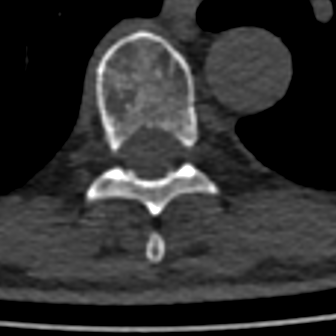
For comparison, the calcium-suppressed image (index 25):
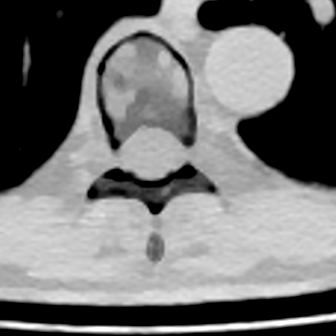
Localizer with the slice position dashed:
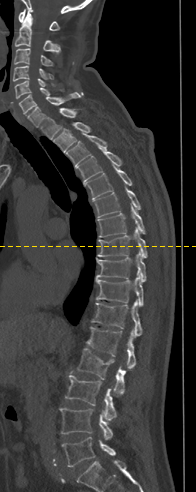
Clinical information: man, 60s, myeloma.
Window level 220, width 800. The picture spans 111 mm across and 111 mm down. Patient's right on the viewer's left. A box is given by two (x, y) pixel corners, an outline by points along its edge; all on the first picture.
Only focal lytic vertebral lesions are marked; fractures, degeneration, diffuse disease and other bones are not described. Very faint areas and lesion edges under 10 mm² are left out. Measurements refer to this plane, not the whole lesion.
First image: axial CT slice, enlarged on the vertebra, conventional image; low-dose technique without contrast.
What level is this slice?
Levels in the slice: T7 and T8.
The vertebra's cross-section is at (87, 31)-(217, 213).
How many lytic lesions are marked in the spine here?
Three focal osteolytic lesions.
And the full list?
- Focal osteolytic lesion, 13 x 10 mm, outline (109, 84) (113, 85) (121, 97) (126, 90) (134, 92) (134, 98) (125, 106) (121, 120) (105, 107) (105, 100) (108, 96) (106, 87); attenuation near 30 HU.
- Focal osteolytic lesion, 11 x 6 mm, outline (129, 43) (137, 51) (134, 55) (124, 56) (119, 61) (122, 66) (127, 67) (126, 69) (119, 71) (111, 67) (109, 63) (117, 50); attenuation near 50 HU.
- Focal osteolytic lesion, 10 x 5 mm, seen as 2 separate areas, of which the first was measured, outline (176, 67) (184, 73) (187, 82) (186, 94) (180, 94) (171, 79) and (158, 51)-(169, 68).